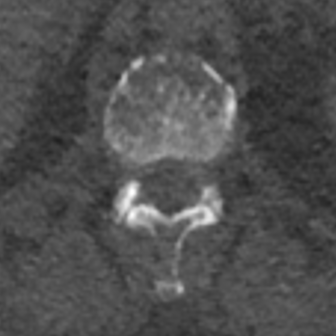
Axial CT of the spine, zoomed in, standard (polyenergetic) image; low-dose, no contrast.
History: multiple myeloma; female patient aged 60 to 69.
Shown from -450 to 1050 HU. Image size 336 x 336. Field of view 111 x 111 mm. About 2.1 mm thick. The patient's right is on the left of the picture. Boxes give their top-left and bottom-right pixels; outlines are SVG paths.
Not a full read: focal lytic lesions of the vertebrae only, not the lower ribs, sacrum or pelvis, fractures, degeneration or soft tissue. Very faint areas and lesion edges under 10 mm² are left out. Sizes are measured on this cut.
The slice lies in the thoracic and lumbar spine.
Levels in the slice: T12 and L1.
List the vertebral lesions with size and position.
Focal osteolytic lesion, 24 x 11 mm, seen as 2 separate areas, of which the first was measured, outline M170 59L181 62L191 71L197 72L203 81L197 93H193L179 76H158L144 93H140L131 84V77L145 66L152 68L155 65H164Z and x1=113 y1=95 x2=144 y2=134.
Summary: one focal osteolytic lesion.